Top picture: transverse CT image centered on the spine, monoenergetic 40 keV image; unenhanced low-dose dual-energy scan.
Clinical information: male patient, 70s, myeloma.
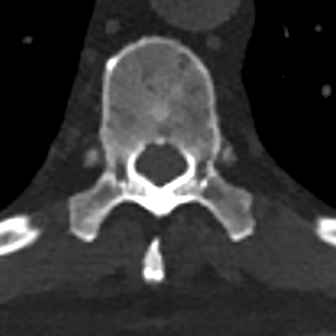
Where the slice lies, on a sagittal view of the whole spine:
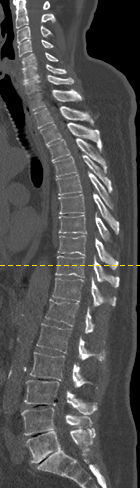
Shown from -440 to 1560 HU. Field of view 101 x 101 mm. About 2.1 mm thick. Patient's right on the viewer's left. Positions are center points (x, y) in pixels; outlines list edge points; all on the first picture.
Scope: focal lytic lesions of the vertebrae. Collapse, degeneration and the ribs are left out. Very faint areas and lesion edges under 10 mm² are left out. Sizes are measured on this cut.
Levels in the slice: T9 and T10.
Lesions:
No lytic lesion is recorded on this cut.